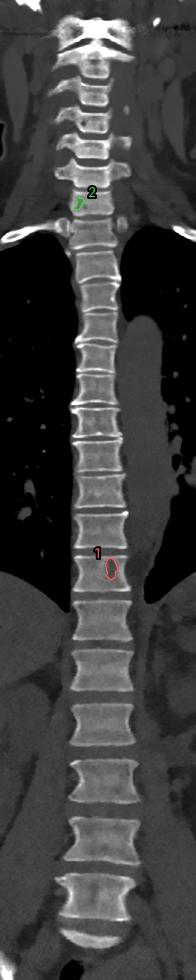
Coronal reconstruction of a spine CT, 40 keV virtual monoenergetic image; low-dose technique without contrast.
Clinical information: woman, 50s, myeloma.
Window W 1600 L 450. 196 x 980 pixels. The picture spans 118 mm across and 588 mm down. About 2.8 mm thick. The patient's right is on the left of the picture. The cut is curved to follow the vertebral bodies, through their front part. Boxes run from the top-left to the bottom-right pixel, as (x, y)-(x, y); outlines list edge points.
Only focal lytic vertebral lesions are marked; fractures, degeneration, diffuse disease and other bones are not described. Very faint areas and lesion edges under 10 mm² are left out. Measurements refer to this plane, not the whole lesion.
The image shows C1 to L5.
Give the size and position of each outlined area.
1. 12 mm osteolytic lesion, at (106, 559)-(116, 578).
2. 7 mm osteolytic lesion, at (75, 198)-(83, 208).